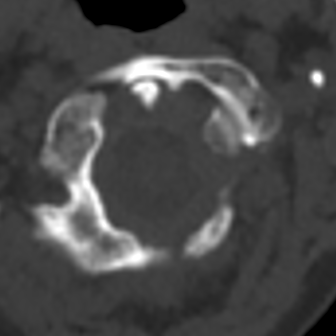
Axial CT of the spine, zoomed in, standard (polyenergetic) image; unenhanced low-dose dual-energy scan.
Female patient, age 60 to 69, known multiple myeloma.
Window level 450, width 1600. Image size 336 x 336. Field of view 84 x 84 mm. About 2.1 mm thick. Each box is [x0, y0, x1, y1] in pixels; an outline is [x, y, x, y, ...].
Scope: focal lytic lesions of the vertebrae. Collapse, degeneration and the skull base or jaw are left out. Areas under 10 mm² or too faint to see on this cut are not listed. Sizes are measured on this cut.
The slice passes through C1.
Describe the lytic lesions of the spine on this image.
No focal lytic lesion is marked on this image.